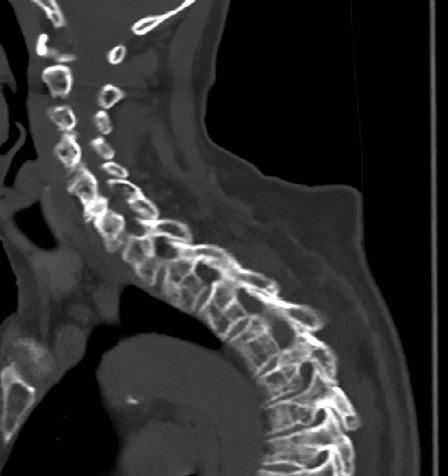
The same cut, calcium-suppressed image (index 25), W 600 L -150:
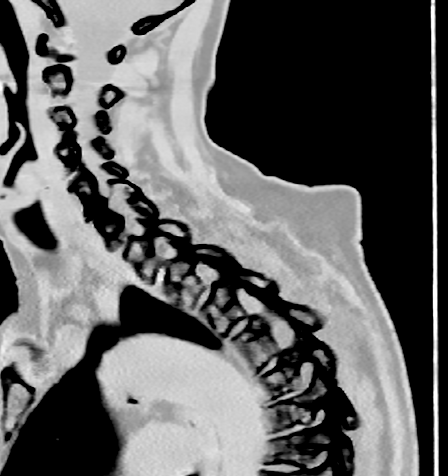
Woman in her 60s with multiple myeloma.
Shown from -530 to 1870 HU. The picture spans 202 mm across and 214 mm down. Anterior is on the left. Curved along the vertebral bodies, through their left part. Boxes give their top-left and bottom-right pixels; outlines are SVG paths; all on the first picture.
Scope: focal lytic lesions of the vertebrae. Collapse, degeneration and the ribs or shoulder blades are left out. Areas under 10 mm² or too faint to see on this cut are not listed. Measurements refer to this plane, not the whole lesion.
Top picture: sagittal CT reformat of the spine, 40 keV virtual monoenergetic image; low-dose, no contrast.
Vertebrae in view: C1 to T8.
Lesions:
Focal osteolytic lesion, 5 by 3 mm, at x1=183 y1=277 x2=194 y2=283. Focal osteolytic lesion, 6 by 3 mm, at x1=183 y1=293 x2=190 y2=304. 13 by 6 mm focal osteolytic lesion, at x1=211 y1=305 x2=228 y2=331. 10 by 5 mm focal osteolytic lesion, at x1=252 y1=344 x2=265 y2=364. Focal osteolytic lesion, 7 by 4 mm, at x1=268 y1=373 x2=282 y2=382. 6 by 3 mm focal osteolytic lesion, at x1=290 y1=408 x2=301 y2=416.
In all, six focal osteolytic lesions on this image. Largest: 13 by 6 mm.